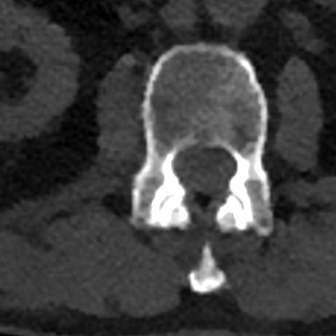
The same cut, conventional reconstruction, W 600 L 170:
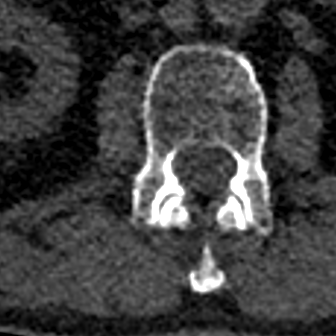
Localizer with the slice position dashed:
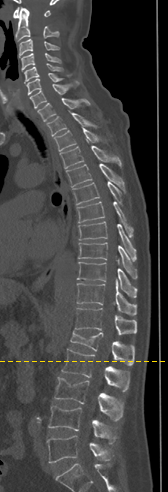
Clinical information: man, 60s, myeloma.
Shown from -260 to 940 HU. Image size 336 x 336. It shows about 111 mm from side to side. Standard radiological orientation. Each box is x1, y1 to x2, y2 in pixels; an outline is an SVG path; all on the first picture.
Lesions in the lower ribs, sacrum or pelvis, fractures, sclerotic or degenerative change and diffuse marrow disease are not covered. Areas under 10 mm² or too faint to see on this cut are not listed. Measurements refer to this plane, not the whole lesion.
First image: axial CT of the spine, zoomed in, 40 keV virtual monoenergetic image; non-contrast, dual-layer spectral CT.
Levels in the slice: L1 and L2.
Vertebra: x1=132 y1=45 x2=272 y2=234.
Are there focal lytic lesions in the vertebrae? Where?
| Label | Size on this cut | Position |
|---|---|---|
| focal lytic lesion | 16 by 8 mm | outline M154 98L168 101L172 105L166 110V118L168 121L175 122L180 128L168 144L156 137Z |
| focal lytic lesion | 8 by 6 mm | x1=234 y1=125 x2=254 y2=149 |